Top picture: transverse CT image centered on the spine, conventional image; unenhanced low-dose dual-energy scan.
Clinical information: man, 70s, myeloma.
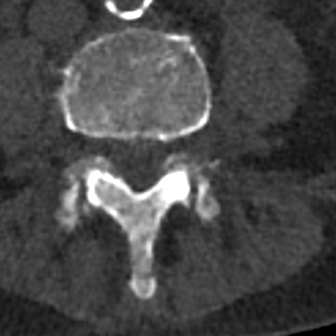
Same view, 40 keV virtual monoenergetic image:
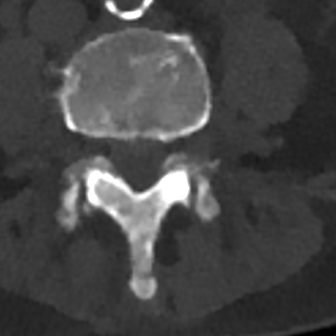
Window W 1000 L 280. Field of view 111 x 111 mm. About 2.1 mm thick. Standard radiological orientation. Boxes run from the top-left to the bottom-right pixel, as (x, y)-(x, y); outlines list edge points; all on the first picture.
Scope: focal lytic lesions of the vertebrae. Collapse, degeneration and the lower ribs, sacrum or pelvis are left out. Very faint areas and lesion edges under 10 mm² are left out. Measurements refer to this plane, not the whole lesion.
Region: lumbar spine.
Levels in the slice: L4 and L5.
Vertebra: (56, 28)-(211, 298).
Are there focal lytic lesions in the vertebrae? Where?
No lytic lesion is recorded on this cut.